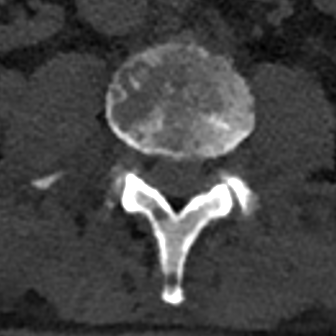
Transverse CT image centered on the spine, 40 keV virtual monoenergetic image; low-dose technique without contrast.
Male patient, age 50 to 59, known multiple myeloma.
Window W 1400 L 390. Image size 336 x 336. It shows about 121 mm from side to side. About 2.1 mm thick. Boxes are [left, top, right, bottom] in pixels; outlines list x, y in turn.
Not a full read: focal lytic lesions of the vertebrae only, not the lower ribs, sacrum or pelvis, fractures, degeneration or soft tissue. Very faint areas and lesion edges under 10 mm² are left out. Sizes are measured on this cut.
Lumbar spine.
Spine lesions on this image:
Focal osteolytic lesion, 35 by 20 mm, outline [178, 50, 179, 61, 184, 65, 182, 89, 176, 93, 166, 77, 161, 89, 161, 105, 154, 104, 151, 117, 148, 113, 143, 119, 134, 120, 129, 130, 121, 129, 111, 118, 111, 109, 116, 103, 114, 90, 117, 88, 120, 93, 119, 101, 129, 95, 119, 83, 121, 71, 137, 61, 143, 62, 135, 77, 130, 72, 128, 74, 131, 86, 139, 90, 147, 80, 147, 66, 159, 66, 164, 56, 173, 52, 176, 55]. 5 by 4 mm focal osteolytic lesion, at [153, 208, 166, 219]. Focal osteolytic lesion, 6 by 4 mm, at [162, 274, 177, 284].
Total: three focal osteolytic lesions. The largest measures 35 by 20 mm.